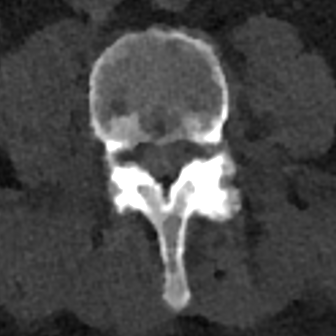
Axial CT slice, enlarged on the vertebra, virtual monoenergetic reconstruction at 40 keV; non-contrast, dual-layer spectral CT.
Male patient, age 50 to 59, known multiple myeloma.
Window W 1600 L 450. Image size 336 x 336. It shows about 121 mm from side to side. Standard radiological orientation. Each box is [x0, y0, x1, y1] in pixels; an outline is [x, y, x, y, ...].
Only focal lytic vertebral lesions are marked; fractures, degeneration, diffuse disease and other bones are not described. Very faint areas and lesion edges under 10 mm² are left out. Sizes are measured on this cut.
Region: lumbar spine.
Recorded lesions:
0.7 x 0.5 cm osteolytic lesion, at [111, 99, 126, 114].
In all, one osteolytic lesion on this image.